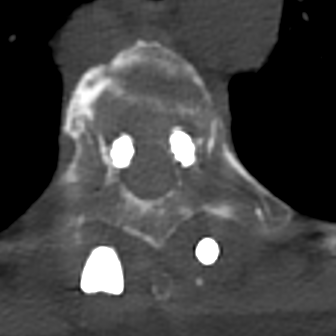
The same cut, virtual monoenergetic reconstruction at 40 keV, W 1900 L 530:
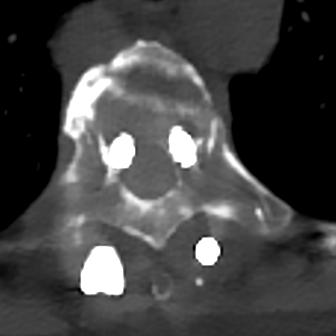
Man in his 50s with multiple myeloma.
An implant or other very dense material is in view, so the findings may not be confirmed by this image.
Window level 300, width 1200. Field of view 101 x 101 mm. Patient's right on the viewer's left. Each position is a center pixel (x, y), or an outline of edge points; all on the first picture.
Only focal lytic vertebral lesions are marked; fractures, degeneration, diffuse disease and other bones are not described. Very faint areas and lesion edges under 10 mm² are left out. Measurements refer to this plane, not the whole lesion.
First image: spine CT, axial close-up, 80 keV virtual monoenergetic image; low-dose technique without contrast.
The slice lies in the thoracic spine.
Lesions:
No lytic lesion is recorded on this cut.